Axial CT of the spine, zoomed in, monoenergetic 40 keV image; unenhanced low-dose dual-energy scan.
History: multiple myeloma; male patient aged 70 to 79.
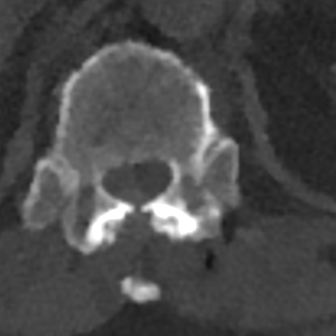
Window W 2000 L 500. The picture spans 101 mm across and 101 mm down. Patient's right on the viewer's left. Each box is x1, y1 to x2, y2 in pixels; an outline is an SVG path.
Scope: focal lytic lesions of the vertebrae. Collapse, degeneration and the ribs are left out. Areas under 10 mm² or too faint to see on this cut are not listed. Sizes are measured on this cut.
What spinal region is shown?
Region: thoracic spine.
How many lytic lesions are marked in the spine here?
Two focal lytic lesions.
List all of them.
- 14 x 4 mm focal lytic lesion, at x1=76 y1=186 x2=93 y2=230.
- 10 x 5 mm focal lytic lesion, at x1=183 y1=177 x2=202 y2=208.